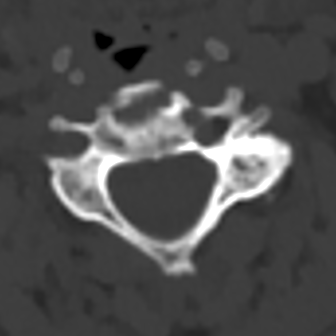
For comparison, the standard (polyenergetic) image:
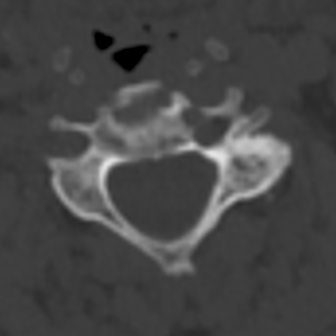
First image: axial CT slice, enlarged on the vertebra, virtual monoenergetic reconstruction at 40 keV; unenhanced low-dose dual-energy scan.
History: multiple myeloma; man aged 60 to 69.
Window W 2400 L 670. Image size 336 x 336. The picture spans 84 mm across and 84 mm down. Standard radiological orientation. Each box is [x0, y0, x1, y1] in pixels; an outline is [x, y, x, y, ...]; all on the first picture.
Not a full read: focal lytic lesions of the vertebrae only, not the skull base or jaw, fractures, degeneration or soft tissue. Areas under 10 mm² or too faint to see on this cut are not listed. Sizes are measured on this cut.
Region: cervical spine.
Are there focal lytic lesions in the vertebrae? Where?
Focal osteolytic lesion, 6 x 5 mm, outline [190, 107, 199, 108, 203, 116, 198, 126, 188, 126, 182, 121, 183, 111].
Summary: one focal osteolytic lesion.